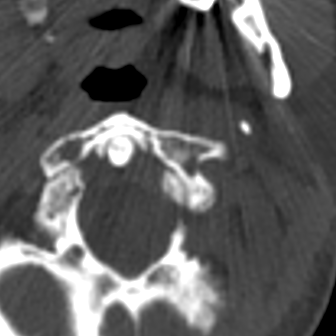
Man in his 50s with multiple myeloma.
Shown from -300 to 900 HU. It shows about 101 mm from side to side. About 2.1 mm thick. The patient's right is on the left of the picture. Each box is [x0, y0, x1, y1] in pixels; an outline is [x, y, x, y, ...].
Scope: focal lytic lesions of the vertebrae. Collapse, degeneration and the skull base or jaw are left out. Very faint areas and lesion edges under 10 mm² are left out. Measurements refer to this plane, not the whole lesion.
Axial CT of the spine, zoomed in, monoenergetic 80 keV image; unenhanced low-dose dual-energy scan.
The slice cuts parts of C1 and C2.
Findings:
No lytic lesion is recorded on this cut.